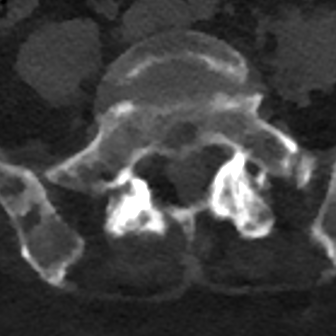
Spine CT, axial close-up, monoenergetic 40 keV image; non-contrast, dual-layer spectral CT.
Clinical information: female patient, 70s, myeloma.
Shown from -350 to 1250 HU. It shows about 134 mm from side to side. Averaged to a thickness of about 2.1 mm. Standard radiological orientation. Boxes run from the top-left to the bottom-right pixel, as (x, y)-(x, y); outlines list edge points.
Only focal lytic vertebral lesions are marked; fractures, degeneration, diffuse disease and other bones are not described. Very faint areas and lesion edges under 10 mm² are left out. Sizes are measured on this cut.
Lumbar spine.
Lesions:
| Finding | Size | Location |
|---|---|---|
| focal lytic lesion | 14 x 9 mm | (167, 122)-(197, 149) |
| focal lytic lesion | 17 x 10 mm | (244, 134)-(282, 162) |